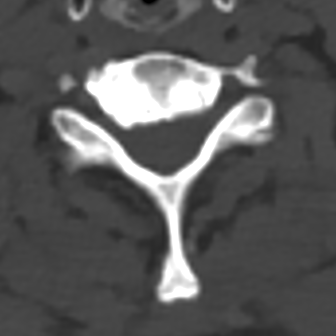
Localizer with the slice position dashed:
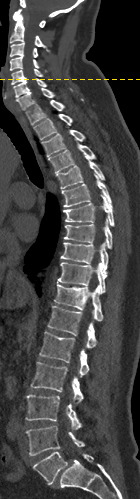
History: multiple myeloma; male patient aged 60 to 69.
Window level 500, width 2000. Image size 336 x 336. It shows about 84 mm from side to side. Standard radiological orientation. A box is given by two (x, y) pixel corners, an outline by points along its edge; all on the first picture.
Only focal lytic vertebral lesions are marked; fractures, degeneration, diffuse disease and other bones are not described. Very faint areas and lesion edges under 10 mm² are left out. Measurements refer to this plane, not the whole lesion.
Top picture: spine CT, axial close-up, virtual monoenergetic reconstruction at 40 keV; non-contrast, dual-layer spectral CT.
Levels in the slice: C5 and C6.
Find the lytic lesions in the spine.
No lytic lesion was outlined on this cut.